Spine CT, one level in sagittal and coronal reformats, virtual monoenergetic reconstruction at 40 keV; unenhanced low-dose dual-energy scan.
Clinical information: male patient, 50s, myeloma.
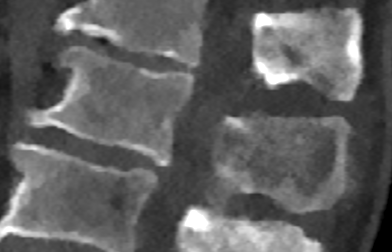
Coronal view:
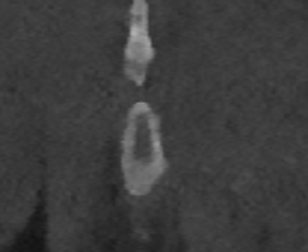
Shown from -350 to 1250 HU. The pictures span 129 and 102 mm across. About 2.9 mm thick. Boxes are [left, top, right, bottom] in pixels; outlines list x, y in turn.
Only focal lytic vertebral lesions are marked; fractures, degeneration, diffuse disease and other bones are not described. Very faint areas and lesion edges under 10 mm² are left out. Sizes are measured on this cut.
Lumbar spine.
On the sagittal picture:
| Finding | Size | Location |
|---|---|---|
| lytic lesion | 20 mm | outline [329, 140, 334, 145, 334, 161, 331, 170, 311, 194, 307, 195, 306, 189, 312, 182, 309, 175, 314, 163, 312, 154, 324, 147] |
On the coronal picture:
| Label | Size on this cut | Position |
|---|---|---|
| lytic lesion | 12 mm | [133, 125, 150, 162] |
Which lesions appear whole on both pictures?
The lesion at [305, 140, 334, 195] (sagittal) is the one at [133, 125, 150, 162] (coronal): 10 mm front to back, 6 mm side to side, 18 mm tall.